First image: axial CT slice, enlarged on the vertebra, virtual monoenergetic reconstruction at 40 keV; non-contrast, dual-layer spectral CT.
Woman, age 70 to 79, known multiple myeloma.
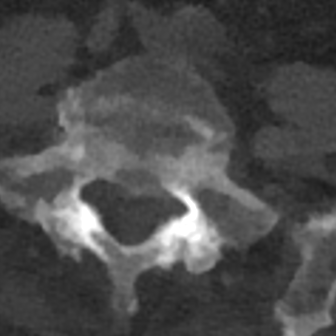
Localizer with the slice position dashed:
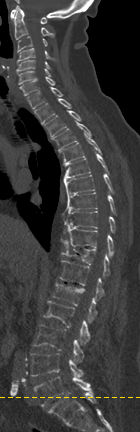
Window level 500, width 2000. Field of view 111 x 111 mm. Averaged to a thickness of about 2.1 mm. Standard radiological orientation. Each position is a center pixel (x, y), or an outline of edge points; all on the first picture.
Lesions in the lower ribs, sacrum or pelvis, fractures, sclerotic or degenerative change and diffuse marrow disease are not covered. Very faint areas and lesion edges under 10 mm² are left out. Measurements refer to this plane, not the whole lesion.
This is L5.
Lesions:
No lytic lesion was outlined on this cut.